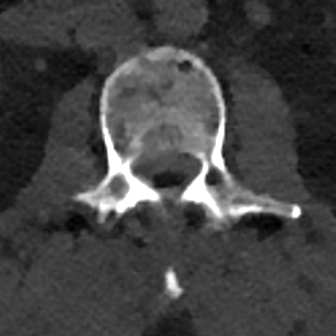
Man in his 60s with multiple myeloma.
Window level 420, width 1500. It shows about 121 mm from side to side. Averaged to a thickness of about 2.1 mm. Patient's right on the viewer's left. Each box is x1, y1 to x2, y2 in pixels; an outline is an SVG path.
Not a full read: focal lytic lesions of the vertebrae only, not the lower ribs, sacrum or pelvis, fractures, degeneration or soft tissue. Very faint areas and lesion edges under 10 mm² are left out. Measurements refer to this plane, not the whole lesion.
Axial CT of the spine, zoomed in, virtual monoenergetic reconstruction at 40 keV; low-dose, no contrast.
Lumbar spine.
The vertebra's cross-section is at x1=76 y1=47 x2=299 y2=219.
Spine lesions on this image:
8 x 4 mm osteolytic lesion, at x1=173 y1=59 x2=192 y2=73.